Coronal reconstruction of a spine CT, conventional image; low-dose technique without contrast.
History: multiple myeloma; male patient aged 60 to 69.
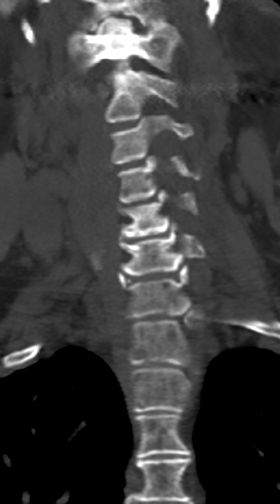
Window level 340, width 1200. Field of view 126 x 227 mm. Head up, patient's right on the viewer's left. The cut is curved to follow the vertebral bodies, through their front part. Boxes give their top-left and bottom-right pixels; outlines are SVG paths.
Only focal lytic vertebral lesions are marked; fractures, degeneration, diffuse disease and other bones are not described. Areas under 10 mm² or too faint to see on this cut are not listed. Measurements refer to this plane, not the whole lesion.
Vertebrae in view: C1 to T4.
Findings:
[{"label": "focal osteolytic lesion", "size": "6 by 3 mm", "location": "x1=167 y1=291 x2=176 y2=302"},
{"label": "focal osteolytic lesion", "size": "6 by 5 mm", "location": "x1=135 y1=349 x2=146 y2=359"},
{"label": "focal osteolytic lesion", "size": "6 by 4 mm", "location": "x1=167 y1=331 x2=177 y2=340"},
{"label": "focal osteolytic lesion", "size": "6 by 5 mm", "location": "x1=168 y1=379 x2=179 y2=391"},
{"label": "focal osteolytic lesion", "size": "5 by 4 mm", "location": "x1=146 y1=421 x2=155 y2=430"},
{"label": "focal osteolytic lesion", "size": "10 by 4 mm", "location": "x1=152 y1=428 x2=165 y2=447"},
{"label": "focal osteolytic lesion", "size": "12 by 8 mm", "location": "x1=151 y1=465 x2=168 y2=489", "density": "mean about 110 HU"}]